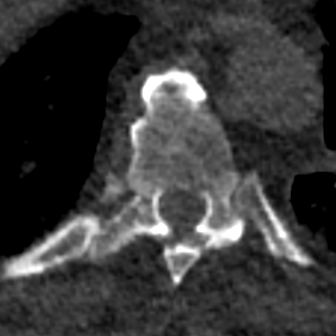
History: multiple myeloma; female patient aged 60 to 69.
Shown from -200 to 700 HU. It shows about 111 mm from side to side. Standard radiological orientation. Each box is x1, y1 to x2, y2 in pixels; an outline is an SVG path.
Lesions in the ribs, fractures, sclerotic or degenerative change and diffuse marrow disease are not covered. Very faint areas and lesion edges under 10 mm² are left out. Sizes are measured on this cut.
Axial CT of the spine, zoomed in, standard (polyenergetic) image; unenhanced low-dose dual-energy scan.
The slice lies in the thoracic spine.
Levels in the slice: T8 and T9.
The vertebra's cross-section is at x1=89 y1=69 x2=243 y2=260.
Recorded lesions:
No lytic lesion is recorded on this cut.